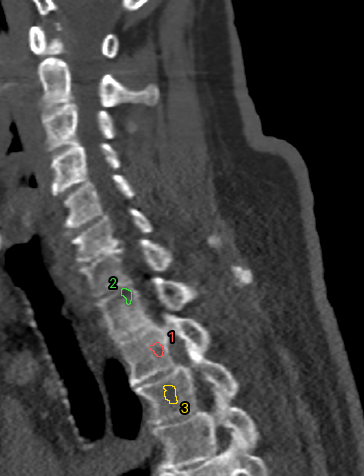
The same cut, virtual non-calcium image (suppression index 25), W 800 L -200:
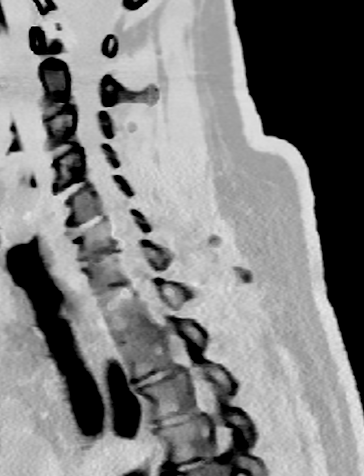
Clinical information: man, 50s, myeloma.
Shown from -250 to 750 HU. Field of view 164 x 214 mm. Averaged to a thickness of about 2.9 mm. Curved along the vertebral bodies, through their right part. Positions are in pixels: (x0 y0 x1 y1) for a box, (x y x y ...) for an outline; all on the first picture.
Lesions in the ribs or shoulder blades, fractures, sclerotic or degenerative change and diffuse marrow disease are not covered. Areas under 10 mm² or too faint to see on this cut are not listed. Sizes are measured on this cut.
First image: spine CT, sagittal reformat, standard (polyenergetic) image; non-contrast, dual-layer spectral CT.
The image shows C1 to T5.
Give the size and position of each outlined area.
1. Osteolytic lesion, 6 x 4 mm, at (150 343 162 355).
2. Osteolytic lesion, 7 x 4 mm, at (122 289 130 303).
3. Osteolytic lesion, 9 x 5 mm, at (164 386 176 402).